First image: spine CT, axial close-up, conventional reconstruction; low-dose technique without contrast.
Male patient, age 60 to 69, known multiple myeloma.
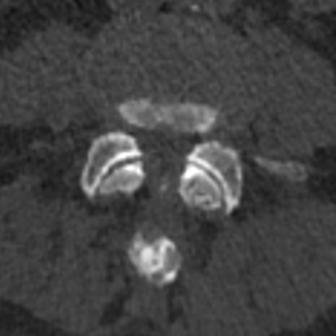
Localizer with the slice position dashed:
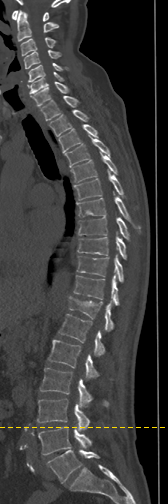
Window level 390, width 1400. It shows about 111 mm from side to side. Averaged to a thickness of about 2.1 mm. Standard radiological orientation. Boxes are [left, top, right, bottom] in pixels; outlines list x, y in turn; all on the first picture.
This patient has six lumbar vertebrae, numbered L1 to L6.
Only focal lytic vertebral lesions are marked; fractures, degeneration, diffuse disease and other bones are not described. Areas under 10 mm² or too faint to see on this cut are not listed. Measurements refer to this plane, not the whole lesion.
Levels in the slice: L4 and L5.
Findings:
No focal lytic lesion is marked on this image.